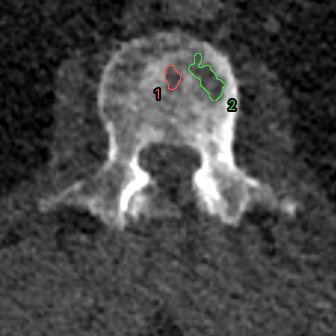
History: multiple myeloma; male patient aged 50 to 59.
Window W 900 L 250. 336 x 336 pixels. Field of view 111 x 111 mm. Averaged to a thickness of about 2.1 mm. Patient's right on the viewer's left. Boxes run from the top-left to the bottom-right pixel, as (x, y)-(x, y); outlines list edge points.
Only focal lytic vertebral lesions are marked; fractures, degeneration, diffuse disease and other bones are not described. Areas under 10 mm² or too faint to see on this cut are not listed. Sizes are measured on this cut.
Spine CT, axial close-up, conventional reconstruction; non-contrast, dual-layer spectral CT.
Region: lumbar spine.
Levels in the slice: L1 and L2.
Vertebra: (41, 33)-(295, 224).
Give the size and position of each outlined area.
1. 8 by 4 mm lytic lesion, at (166, 66)-(179, 88).
2. 16 by 6 mm lytic lesion, outline (196, 54) (200, 55) (197, 66) (199, 68) (208, 66) (215, 78) (223, 84) (220, 94) (215, 99) (201, 84) (201, 79) (189, 68) (195, 63).